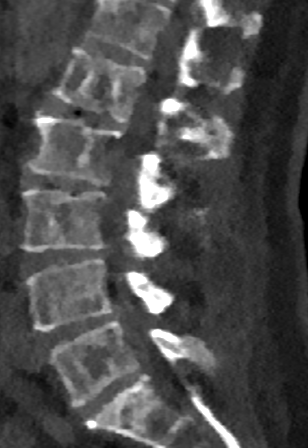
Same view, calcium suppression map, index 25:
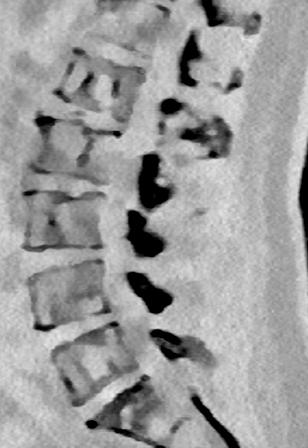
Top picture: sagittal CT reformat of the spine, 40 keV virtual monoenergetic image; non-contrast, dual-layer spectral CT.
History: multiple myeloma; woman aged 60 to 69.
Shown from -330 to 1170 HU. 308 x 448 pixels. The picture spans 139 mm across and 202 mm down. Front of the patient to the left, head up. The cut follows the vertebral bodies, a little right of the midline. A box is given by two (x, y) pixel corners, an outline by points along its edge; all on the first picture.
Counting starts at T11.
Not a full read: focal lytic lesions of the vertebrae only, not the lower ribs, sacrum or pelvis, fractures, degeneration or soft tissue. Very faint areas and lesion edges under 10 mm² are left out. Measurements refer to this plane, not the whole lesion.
The image shows T11 to L5.
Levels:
T11: (200, 0)-(260, 35)
T12: (87, 0)-(243, 93)
L1: (53, 48)-(232, 158)
L2: (29, 114)-(172, 207)
L3: (22, 189)-(162, 256)
L4: (27, 260)-(171, 330)
L5: (52, 324)-(212, 404)
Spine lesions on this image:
| Label | Size on this cut | Position |
|---|---|---|
| focal osteolytic lesion | partly visible | outline (137, 0) (150, 0) (152, 2) (148, 5) (151, 8) (157, 9) (163, 18) (161, 20) (155, 20) (155, 15) (142, 15) (138, 22) (127, 26) (121, 19) (122, 16) (125, 12) (134, 13) (136, 11) (135, 2) |
| focal osteolytic lesion | 15 x 8 mm | seen as 3 separate areas, of which the first was measured, (92, 74)-(110, 106), (66, 64)-(86, 91) and (118, 87)-(134, 102) |
| focal osteolytic lesion | 32 x 18 mm | outline (56, 125) (78, 126) (80, 133) (88, 139) (93, 135) (112, 136) (116, 142) (108, 156) (108, 171) (106, 173) (96, 172) (92, 166) (90, 162) (92, 145) (86, 145) (76, 157) (75, 162) (68, 158) (66, 150) (58, 150) (57, 144) (53, 142) (53, 127) |
| focal osteolytic lesion | 24 x 19 mm | outline (35, 200) (42, 204) (48, 201) (55, 207) (66, 203) (69, 209) (68, 218) (72, 224) (69, 230) (63, 233) (62, 227) (55, 219) (56, 213) (47, 212) (45, 214) (47, 217) (47, 225) (43, 226) (39, 231) (41, 242) (39, 244) (32, 244) (31, 231) (33, 227) (31, 221) (35, 214) (41, 211) (39, 207) (35, 205) |
| focal osteolytic lesion | 14 x 6 mm | (37, 293)-(49, 324) |
| focal osteolytic lesion | 24 x 13 mm | outline (108, 329) (112, 329) (115, 335) (115, 350) (112, 357) (104, 359) (108, 372) (102, 373) (96, 380) (83, 364) (83, 359) (87, 355) (85, 350) (88, 345) (93, 348) (97, 345) (103, 347) (107, 343) |